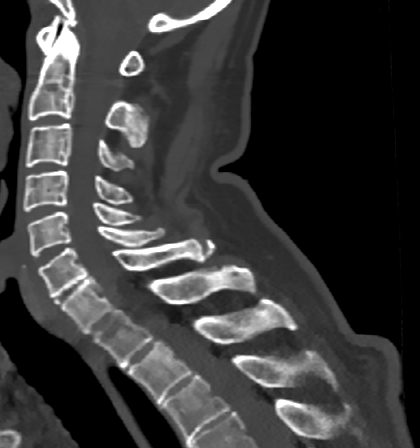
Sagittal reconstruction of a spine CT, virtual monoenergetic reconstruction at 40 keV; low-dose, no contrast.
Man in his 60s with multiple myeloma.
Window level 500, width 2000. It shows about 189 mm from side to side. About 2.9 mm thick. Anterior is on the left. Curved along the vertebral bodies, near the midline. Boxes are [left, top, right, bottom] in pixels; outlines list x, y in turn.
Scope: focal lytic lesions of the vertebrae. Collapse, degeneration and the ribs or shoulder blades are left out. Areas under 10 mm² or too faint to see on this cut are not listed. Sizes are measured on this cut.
The image shows C1 to T4.
Findings:
Osteolytic lesion, 6 x 3 mm, at [45, 84, 57, 91]. Osteolytic lesion, 13 x 4 mm, at [58, 58, 68, 86]. Osteolytic lesion, 10 x 4 mm, at [104, 321, 122, 337]. 10 x 3 mm osteolytic lesion, at [194, 392, 216, 399].
In all, four osteolytic lesions on this image. The largest measures 13 x 4 mm.